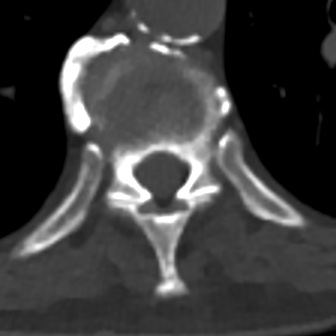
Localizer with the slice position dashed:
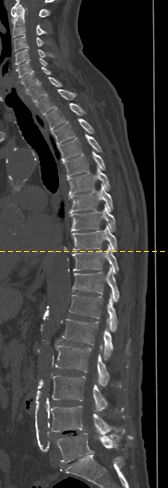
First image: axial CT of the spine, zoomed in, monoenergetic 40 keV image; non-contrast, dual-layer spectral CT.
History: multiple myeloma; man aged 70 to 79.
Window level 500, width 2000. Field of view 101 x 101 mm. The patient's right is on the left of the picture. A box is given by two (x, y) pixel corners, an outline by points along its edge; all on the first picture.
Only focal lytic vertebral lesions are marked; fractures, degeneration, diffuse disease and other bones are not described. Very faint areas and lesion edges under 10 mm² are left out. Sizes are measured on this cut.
Levels in the slice: T9 and T10.
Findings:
No focal lytic lesion is marked on this image.